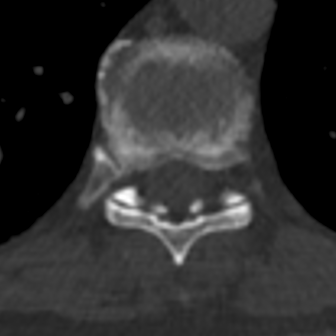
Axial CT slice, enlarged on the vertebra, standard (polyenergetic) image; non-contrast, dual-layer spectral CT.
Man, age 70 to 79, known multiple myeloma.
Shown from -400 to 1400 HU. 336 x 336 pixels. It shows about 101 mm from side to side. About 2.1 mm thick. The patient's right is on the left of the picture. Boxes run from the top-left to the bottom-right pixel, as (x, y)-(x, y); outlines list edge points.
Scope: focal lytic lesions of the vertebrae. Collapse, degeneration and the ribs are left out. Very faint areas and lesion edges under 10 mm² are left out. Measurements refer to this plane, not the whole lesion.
Thoracic spine.
The slice cuts parts of T9 and T10.
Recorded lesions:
No lytic lesion is recorded on this cut.